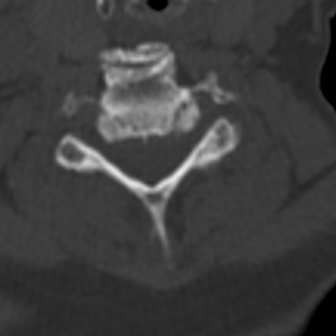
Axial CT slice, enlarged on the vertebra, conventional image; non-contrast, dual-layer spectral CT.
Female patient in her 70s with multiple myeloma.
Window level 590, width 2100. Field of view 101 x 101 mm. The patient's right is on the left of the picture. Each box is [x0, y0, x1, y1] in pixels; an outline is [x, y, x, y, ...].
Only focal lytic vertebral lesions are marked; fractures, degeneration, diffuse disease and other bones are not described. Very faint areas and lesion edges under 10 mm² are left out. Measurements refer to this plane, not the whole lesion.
The slice lies in the cervical spine.
Lesions:
Focal osteolytic lesion, 8 x 4 mm, at [131, 79, 157, 91].
Summary: one focal osteolytic lesion.